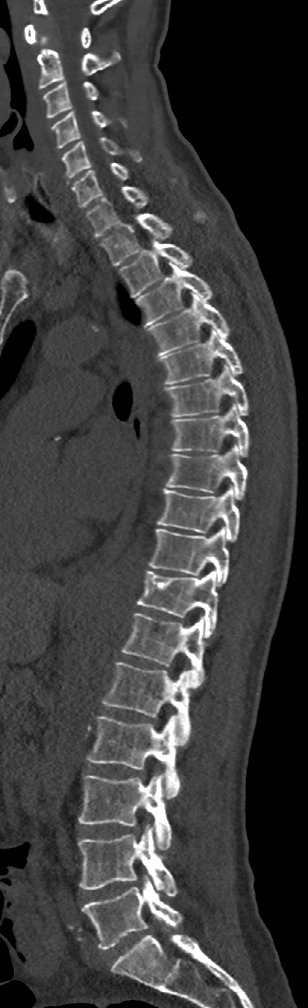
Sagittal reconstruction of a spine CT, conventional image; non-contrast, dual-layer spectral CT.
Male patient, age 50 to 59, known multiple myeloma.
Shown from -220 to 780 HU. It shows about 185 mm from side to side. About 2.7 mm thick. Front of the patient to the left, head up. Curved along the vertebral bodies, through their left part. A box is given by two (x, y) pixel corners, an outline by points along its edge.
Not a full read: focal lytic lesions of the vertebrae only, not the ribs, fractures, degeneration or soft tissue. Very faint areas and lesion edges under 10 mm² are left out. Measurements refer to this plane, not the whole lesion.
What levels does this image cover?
The image shows C1 to L5.
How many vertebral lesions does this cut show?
Seven focal osteolytic lesions.
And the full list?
Focal osteolytic lesion, 7 x 5 mm, at (85, 176)-(93, 187).
Focal osteolytic lesion, 12 x 6 mm, at (116, 226)-(132, 240); mean about 110 HU.
Focal osteolytic lesion, 10 x 4 mm, at (128, 270)-(137, 285).
Focal osteolytic lesion, 7 x 4 mm, at (167, 329)-(175, 338).
Focal osteolytic lesion, 12 x 7 mm, at (182, 429)-(199, 444); mean about 70 HU.
Focal osteolytic lesion, 8 x 3 mm, at (211, 473)-(216, 486).
Focal osteolytic lesion, 9 x 6 mm, at (151, 622)-(164, 631).